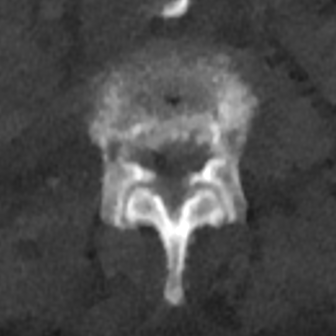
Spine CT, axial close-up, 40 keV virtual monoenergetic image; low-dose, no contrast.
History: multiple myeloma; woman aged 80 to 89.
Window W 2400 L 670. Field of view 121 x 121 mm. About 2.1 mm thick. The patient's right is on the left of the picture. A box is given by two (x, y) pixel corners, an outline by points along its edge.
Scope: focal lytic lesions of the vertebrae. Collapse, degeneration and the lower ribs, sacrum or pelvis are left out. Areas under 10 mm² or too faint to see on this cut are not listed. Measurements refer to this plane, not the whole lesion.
Region: lumbar spine.
The slice cuts parts of L3 and L4.
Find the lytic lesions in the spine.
No lytic lesion is recorded on this cut.